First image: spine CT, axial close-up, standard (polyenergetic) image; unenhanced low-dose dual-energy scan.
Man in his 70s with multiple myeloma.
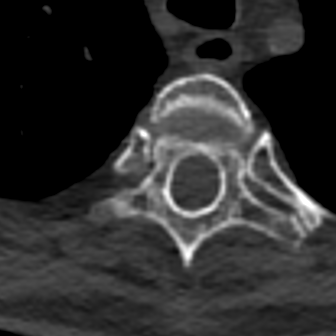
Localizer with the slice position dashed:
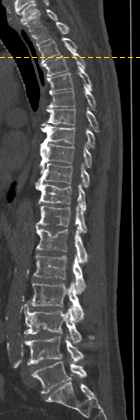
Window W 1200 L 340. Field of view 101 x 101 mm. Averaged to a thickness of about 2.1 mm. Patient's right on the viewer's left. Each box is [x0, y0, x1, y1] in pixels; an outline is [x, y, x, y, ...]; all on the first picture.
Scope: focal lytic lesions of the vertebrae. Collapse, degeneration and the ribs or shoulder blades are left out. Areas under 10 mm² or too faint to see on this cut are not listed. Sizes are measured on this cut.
Levels in the slice: T2 and T3.
T3 lies at [92, 134, 302, 262].
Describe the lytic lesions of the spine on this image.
No focal lytic lesion is marked on this image.